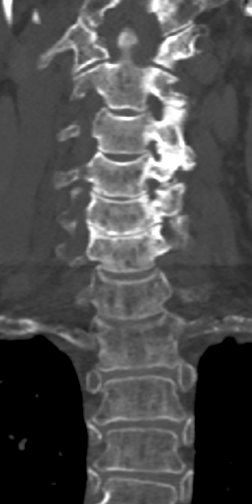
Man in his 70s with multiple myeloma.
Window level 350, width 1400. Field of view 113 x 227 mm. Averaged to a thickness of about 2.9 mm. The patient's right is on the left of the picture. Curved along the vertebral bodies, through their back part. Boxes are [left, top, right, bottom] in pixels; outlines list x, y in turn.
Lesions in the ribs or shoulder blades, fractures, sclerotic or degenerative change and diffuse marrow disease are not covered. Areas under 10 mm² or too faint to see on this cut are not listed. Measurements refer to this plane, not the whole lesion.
Coronal CT reformat of the spine, conventional reconstruction; non-contrast, dual-layer spectral CT.
Vertebrae in view: C1 to T4.
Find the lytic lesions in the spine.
- Focal lytic lesion, 6 by 4 mm, at [95, 276, 103, 287].
- Focal lytic lesion, 8 by 3 mm, at [107, 291, 114, 307].
- Focal lytic lesion, 12 by 6 mm, at [152, 318, 172, 337].